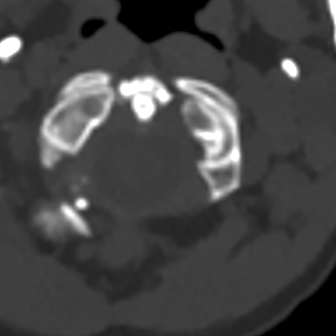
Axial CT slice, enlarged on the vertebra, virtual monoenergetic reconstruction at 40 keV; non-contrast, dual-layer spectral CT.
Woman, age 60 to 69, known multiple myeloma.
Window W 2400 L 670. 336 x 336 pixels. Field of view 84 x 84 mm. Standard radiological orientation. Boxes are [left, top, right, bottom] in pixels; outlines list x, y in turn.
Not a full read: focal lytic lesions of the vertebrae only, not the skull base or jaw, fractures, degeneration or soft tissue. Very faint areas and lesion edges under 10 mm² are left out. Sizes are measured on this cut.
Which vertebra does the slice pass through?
The slice cuts parts of C1 and C2.
C1 lies at [40, 73, 239, 198].
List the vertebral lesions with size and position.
No lytic lesion was outlined on this cut.